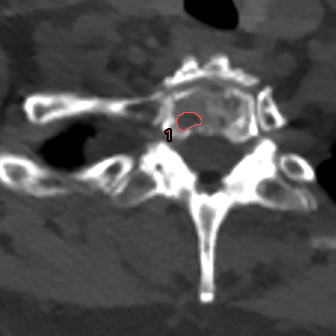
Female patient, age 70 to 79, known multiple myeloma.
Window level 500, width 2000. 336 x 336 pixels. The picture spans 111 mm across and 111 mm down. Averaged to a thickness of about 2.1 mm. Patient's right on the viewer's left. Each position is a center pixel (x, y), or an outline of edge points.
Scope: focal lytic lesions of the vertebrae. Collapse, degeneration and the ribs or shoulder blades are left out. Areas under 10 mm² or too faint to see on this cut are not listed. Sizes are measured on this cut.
Axial CT of the spine, zoomed in, 40 keV virtual monoenergetic image; low-dose technique without contrast.
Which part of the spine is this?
Cervical and thoracic spine.
Levels in the slice: C7, T1 and T2.
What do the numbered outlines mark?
1. 8 x 5 mm osteolytic lesion, at center (188, 121).